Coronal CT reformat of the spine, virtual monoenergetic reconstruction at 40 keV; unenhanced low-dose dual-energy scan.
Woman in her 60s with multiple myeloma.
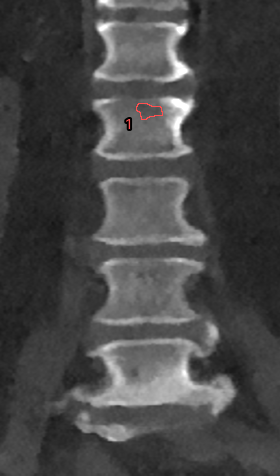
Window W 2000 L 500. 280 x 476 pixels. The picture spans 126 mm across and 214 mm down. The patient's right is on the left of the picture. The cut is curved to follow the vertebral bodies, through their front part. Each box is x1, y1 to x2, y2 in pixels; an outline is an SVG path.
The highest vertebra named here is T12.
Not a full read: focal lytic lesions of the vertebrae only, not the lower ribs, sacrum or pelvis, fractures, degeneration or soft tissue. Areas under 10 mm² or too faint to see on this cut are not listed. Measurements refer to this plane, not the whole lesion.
Levels shown: T12 to L5.
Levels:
T12: x1=97 y1=0 x2=186 y2=9
L1: x1=93 y1=21 x2=191 y2=81
L2: x1=93 y1=97 x2=192 y2=158
L3: x1=94 y1=178 x2=204 y2=245
L4: x1=93 y1=259 x2=202 y2=323
L5: x1=80 y1=325 x2=220 y2=405
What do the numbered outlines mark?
1. 12 mm osteolytic lesion, at x1=137 y1=104 x2=161 y2=118.